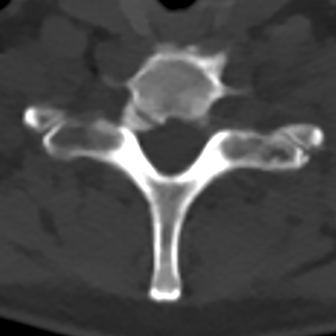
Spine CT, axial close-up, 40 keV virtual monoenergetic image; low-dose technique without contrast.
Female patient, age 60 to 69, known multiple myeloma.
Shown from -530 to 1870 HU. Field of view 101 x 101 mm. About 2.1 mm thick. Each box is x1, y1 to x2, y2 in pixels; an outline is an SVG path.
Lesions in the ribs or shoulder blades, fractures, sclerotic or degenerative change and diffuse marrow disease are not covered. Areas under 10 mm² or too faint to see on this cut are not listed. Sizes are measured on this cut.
Cervical and thoracic spine.
Levels in the slice: C7 and T1.
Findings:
No lytic lesion is recorded on this cut.